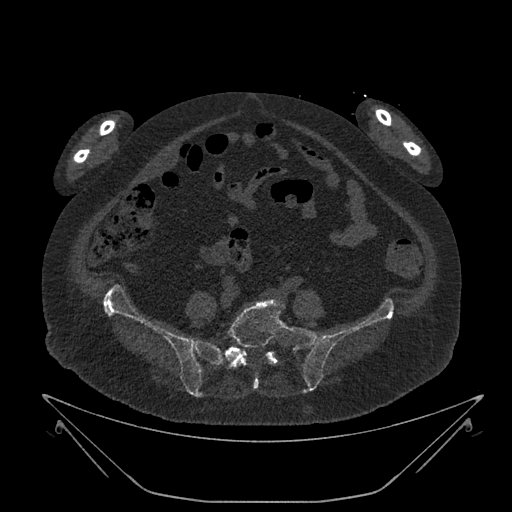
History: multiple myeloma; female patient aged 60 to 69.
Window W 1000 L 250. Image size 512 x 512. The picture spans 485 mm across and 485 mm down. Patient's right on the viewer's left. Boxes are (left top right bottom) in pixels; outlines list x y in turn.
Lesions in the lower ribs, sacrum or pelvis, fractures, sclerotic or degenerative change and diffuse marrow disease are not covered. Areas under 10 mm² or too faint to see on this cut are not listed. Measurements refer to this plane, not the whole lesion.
Transverse CT image of the body, conventional image; low-dose technique without contrast.
The slice lies in the lumbar spine.
This is L5.
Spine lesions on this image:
23 x 10 mm focal osteolytic lesion, at (247 331 270 343).
In all, one focal osteolytic lesion on this image.